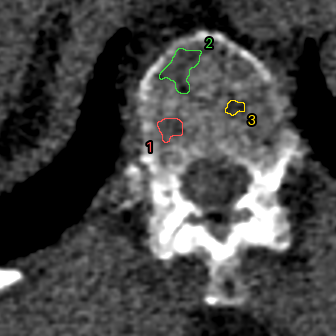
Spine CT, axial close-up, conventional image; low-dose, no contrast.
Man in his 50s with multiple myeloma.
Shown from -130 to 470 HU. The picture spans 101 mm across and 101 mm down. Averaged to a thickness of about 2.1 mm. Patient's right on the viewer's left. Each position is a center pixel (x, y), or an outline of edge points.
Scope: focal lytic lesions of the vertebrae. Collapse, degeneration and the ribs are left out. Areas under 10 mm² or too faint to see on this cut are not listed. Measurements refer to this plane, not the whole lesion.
Region: thoracic spine.
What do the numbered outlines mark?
1. 8 x 6 mm osteolytic lesion, outline (165, 119) (176, 119) (181, 123) (181, 133) (170, 135) (166, 141) (158, 125).
2. Osteolytic lesion, 14 x 10 mm, outline (179, 49) (200, 52) (197, 62) (188, 69) (185, 78) (188, 85) (186, 92) (179, 91) (173, 79) (167, 76) (160, 77); about 20 HU inside.
3. Osteolytic lesion, 6 x 4 mm, at center (234, 107).